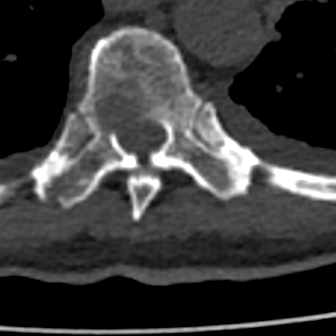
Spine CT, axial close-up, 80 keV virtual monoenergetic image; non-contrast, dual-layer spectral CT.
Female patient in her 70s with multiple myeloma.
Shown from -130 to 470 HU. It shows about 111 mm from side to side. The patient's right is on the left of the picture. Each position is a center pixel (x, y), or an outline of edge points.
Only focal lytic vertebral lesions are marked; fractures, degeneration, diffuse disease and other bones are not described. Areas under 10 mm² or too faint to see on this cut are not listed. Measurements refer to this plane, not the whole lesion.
Region: thoracic spine.
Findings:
Lytic lesion, 18 by 13 mm, outline (124, 80) (127, 80) (128, 84) (122, 93) (128, 99) (135, 98) (140, 113) (131, 119) (120, 119) (110, 131) (105, 131) (98, 121) (95, 103) (113, 93) (116, 82). Lytic lesion, 8 by 4 mm, at center (121, 47).
In all, two lytic lesions on this image. Largest: 18 by 13 mm.